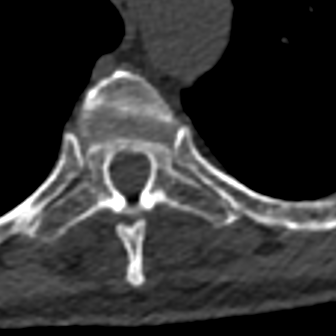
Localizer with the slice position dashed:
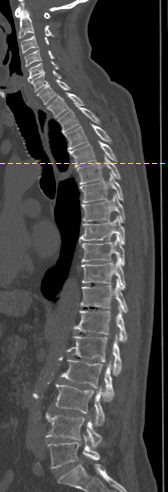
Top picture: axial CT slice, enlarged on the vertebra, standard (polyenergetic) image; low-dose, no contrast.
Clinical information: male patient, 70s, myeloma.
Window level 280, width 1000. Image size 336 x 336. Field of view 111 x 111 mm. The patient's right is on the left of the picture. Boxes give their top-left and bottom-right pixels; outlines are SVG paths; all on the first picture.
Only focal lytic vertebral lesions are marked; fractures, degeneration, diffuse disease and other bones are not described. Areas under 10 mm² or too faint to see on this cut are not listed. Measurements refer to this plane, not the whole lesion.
Levels in the slice: T4 and T5.
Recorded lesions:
No lytic lesion was outlined on this cut.